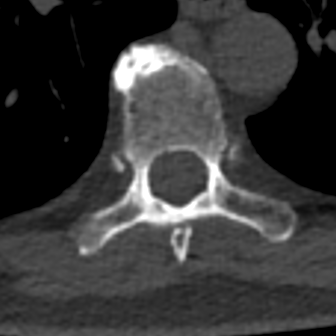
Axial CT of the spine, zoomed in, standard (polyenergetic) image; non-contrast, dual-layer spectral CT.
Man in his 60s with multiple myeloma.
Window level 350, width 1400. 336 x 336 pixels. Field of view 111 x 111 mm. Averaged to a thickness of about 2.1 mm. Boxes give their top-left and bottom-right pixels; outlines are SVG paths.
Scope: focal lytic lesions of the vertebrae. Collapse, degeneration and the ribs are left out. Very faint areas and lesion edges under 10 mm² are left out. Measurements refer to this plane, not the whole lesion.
Thoracic spine.
The vertebra's cross-section is at x1=71 y1=45 x2=294 y2=254.
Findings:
No focal lytic lesion is marked on this image.